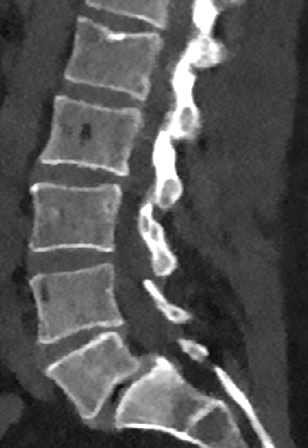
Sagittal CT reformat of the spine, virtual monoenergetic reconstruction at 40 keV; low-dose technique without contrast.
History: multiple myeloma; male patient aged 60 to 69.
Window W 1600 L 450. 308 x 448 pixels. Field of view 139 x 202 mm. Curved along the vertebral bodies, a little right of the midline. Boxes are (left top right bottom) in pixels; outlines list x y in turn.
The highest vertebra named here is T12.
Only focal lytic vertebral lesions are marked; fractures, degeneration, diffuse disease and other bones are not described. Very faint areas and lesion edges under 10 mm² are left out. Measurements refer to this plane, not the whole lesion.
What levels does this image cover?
Levels shown: T12 to L5.
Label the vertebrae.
T12: (86 0 243 64)
L1: (64 18 221 137)
L2: (40 97 180 206)
L3: (29 184 176 276)
L4: (29 264 190 343)
L5: (48 332 139 417)
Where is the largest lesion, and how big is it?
Focal lytic lesion, 10 mm, at (80 124 91 144).
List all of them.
- Focal lytic lesion, 10 mm, at (80 124 91 144).
- Focal lytic lesion, 8 mm, at (40 284 48 300).